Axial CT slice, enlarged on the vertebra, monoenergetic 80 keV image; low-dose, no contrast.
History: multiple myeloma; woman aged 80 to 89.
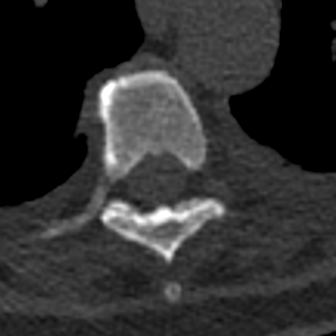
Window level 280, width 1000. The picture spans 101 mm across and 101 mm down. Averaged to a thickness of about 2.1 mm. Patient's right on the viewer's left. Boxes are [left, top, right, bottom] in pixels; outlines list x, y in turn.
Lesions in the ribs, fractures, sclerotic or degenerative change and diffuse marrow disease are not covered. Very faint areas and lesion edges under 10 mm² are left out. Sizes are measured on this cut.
Thoracic spine.
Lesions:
No lytic lesion is recorded on this cut.